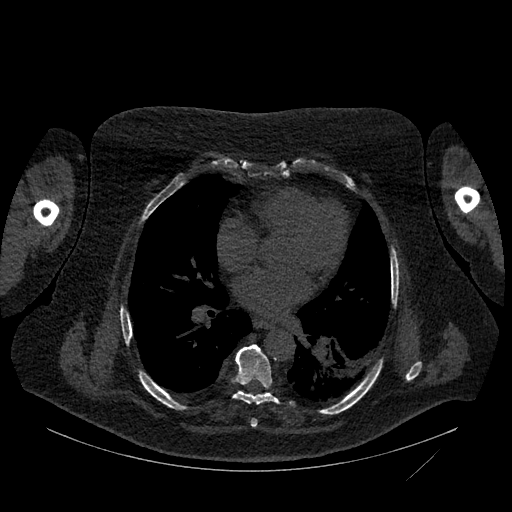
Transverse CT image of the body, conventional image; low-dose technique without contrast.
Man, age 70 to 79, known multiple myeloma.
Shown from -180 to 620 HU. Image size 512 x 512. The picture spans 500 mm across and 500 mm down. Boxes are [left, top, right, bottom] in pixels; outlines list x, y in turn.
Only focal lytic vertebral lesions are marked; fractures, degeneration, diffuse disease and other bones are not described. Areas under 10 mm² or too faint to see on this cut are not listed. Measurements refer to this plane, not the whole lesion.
The slice lies in the thoracic spine.
Vertebra: [232, 345, 278, 404].
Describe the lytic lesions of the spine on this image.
No focal lytic lesion is marked on this image.